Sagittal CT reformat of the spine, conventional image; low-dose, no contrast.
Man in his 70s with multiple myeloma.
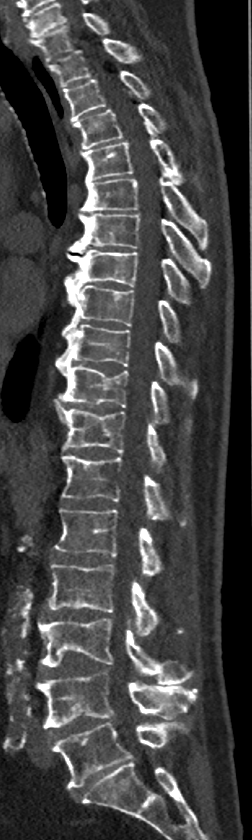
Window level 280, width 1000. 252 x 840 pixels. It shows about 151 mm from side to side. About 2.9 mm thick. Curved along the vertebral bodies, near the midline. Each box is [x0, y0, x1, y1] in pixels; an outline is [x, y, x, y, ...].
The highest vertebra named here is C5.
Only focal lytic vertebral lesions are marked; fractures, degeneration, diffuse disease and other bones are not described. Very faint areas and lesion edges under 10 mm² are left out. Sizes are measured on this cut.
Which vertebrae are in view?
The image shows C5 to L5.
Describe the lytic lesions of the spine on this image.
Focal osteolytic lesion, partly visible, at [28, 0, 35, 7].
Focal osteolytic lesion, 8 x 6 mm, at [93, 262, 102, 275].
Focal osteolytic lesion, 10 x 5 mm, at [82, 340, 90, 355].
Focal osteolytic lesion, 13 x 6 mm, at [76, 372, 87, 390].
Focal osteolytic lesion, 21 x 11 mm, seen as 2 separate areas, of which the first was measured, outline [98, 425, 100, 425, 102, 435, 108, 438, 108, 440, 103, 443, 97, 441, 88, 442, 80, 439, 79, 436, 75, 435, 75, 433, 77, 432, 79, 435, 83, 436, 87, 429] and [74, 416, 84, 427].
Focal osteolytic lesion, 9 x 5 mm, at [59, 572, 67, 586].
Focal osteolytic lesion, 12 x 9 mm, at [53, 699, 69, 716].
Focal osteolytic lesion, 13 x 6 mm, at [70, 755, 82, 774].